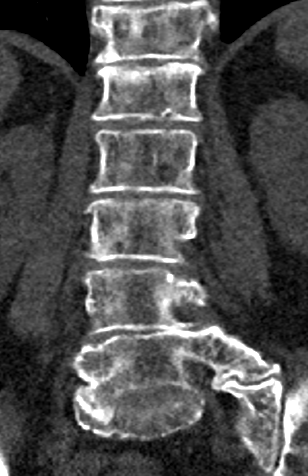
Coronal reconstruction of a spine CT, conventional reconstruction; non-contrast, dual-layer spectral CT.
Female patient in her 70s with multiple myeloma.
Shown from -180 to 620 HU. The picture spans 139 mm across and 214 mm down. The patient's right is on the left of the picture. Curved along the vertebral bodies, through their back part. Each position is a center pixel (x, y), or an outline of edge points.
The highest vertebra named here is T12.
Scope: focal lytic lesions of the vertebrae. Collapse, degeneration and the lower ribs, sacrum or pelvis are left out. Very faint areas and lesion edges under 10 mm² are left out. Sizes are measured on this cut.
Vertebrae in view: T12 to L5.
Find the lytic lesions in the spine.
14 x 5 mm osteolytic lesion, at center (148, 150).
11 x 10 mm osteolytic lesion, at center (164, 174).
23 x 12 mm osteolytic lesion, outline (136, 275) (138, 276) (138, 280) (140, 282) (144, 281) (148, 287) (148, 291) (145, 291) (144, 296) (140, 300) (144, 309) (148, 307) (156, 314) (157, 319) (154, 322) (134, 322) (134, 318) (131, 317) (129, 313) (129, 310) (135, 308) (134, 305) (129, 305) (127, 300) (129, 298) (129, 287) (135, 280).
18 x 15 mm osteolytic lesion, outline (144, 340) (152, 340) (154, 343) (159, 343) (161, 352) (169, 357) (166, 359) (169, 363) (163, 364) (161, 376) (156, 375) (158, 367) (155, 364) (150, 363) (144, 367) (141, 360) (138, 362) (140, 364) (140, 370) (135, 371) (135, 361) (143, 351) (144, 346) (142, 343).
5 x 3 mm osteolytic lesion, at center (221, 356).